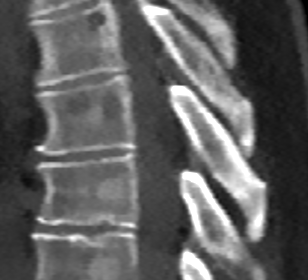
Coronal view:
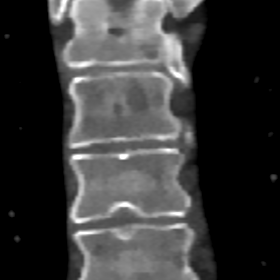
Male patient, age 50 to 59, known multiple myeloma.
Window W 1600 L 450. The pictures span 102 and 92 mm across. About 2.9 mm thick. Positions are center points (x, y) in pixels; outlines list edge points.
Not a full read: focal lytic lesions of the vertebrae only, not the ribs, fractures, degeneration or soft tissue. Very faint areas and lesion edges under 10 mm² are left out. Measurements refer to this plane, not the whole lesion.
Sagittal and coronal CT close-ups of one vertebra, monoenergetic 40 keV image; low-dose technique without contrast.
Thoracic spine.
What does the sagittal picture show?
| Finding | Size | Location |
|---|---|---|
| osteolytic lesion | 0.7 x 0.5 cm | center (96, 21) |
| osteolytic lesion | 1.0 x 0.6 cm | center (111, 106) |
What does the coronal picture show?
| Label | Size on this cut | Position |
|---|---|---|
| osteolytic lesion | 1.0 x 0.6 cm | center (138, 98) |
| osteolytic lesion | 0.4 x 0.4 cm | center (157, 98) |
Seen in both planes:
Sagittal center (111, 106) matches coronal center (138, 98); AP 6 mm, transverse 6 mm, craniocaudal 9 mm.